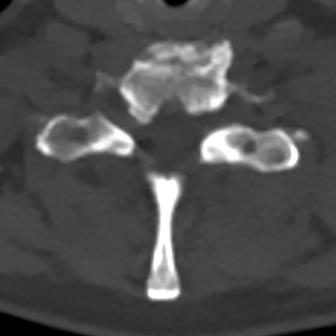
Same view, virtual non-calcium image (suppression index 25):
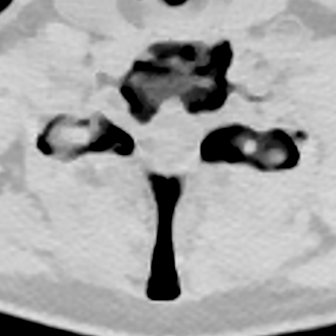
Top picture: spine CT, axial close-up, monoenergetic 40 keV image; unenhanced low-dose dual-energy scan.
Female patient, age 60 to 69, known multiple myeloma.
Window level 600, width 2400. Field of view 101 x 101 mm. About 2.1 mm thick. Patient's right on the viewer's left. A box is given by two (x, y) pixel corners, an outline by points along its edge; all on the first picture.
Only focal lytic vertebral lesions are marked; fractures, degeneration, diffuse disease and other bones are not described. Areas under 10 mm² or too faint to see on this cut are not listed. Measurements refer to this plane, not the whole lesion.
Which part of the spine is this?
The slice lies in the cervical and thoracic spine.
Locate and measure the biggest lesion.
No focal lytic lesion is marked on this image.